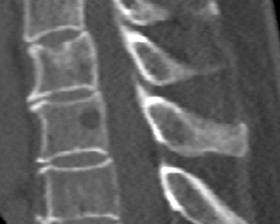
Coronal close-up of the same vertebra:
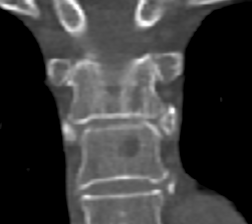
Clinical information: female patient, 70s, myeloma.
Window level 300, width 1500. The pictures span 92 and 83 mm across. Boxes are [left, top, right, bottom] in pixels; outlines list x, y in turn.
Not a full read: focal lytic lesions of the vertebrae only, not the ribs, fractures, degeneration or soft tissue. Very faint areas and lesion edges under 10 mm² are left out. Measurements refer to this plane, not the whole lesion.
Spine CT, one level in sagittal and coronal reformats, standard (polyenergetic) image; unenhanced low-dose dual-energy scan.
The pictures show the thoracic spine.
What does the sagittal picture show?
Focal lytic lesion, 6 mm, at [78, 64, 90, 81]. 5 mm focal lytic lesion, at [152, 68, 166, 74]. Focal lytic lesion, 7 mm, at [80, 109, 99, 128].
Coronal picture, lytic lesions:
Focal lytic lesion, 8 mm, at [130, 87, 140, 110]. 7 mm focal lytic lesion, at [121, 137, 137, 156].
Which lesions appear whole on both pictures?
Sagittal [78, 64, 90, 81] matches coronal [130, 87, 140, 110]; AP 4 mm, transverse 3 mm, craniocaudal 8 mm.
The lesion at [80, 109, 99, 128] (sagittal) is the one at [121, 137, 137, 156] (coronal): 6 mm front to back, 5 mm side to side, 6 mm tall.